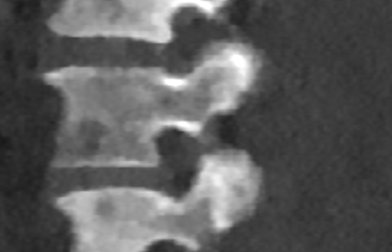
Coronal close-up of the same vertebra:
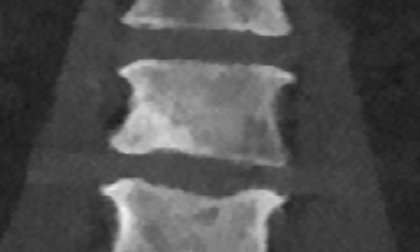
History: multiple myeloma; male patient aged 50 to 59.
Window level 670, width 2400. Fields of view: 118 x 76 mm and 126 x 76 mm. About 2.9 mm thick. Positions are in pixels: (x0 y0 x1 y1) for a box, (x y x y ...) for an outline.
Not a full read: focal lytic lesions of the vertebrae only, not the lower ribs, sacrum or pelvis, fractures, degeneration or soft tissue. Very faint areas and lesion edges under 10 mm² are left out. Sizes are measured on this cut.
Two enlarged CT reformats of a vertebra, sagittal then coronal, virtual monoenergetic reconstruction at 40 keV; non-contrast, dual-layer spectral CT.
Lumbar spine.
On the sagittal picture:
- 1.3 x 0.8 cm focal osteolytic lesion, outline (85 119 98 120 107 129 98 140 98 151 94 156 81 156 69 152 86 145 86 140 79 137 80 124).
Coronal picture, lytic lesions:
- 0.7 x 0.5 cm focal osteolytic lesion, at (246 119 267 136).
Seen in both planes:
Sagittal (69 119 107 156) matches coronal (246 119 267 136); AP 12 mm, transverse 6 mm, craniocaudal 11 mm.